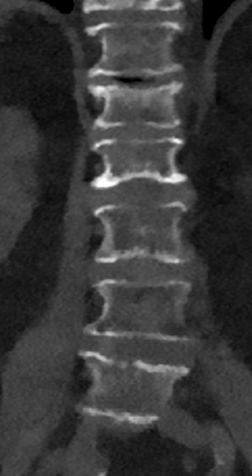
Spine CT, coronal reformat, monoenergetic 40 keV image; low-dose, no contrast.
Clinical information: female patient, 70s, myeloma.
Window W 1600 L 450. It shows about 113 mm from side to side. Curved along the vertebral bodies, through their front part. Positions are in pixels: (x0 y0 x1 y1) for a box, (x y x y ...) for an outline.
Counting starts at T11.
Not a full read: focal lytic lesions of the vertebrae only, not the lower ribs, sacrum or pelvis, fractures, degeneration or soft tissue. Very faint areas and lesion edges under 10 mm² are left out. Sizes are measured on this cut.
Levels shown: T11 to L5.
Recorded lesions:
1.2 x 0.5 cm focal lytic lesion, at (141 110 165 122). Focal lytic lesion, 1.0 x 0.6 cm, at (165 324 186 336).
Summary: two focal lytic lesions.